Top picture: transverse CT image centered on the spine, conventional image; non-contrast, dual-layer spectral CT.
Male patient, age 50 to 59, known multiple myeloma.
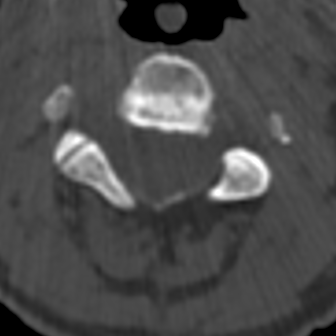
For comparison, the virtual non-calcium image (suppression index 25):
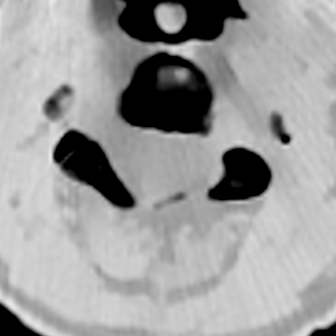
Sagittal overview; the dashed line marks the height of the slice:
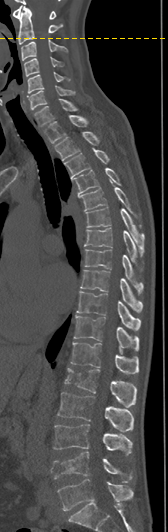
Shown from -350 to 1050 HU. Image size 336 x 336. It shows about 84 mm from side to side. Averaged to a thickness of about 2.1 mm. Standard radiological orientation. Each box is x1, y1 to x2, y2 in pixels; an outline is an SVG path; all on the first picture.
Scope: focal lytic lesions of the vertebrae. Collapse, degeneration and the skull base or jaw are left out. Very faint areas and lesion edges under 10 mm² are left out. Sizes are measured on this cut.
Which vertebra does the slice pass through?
The slice cuts parts of C2 and C3.
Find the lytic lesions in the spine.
No focal lytic lesion is marked on this image.